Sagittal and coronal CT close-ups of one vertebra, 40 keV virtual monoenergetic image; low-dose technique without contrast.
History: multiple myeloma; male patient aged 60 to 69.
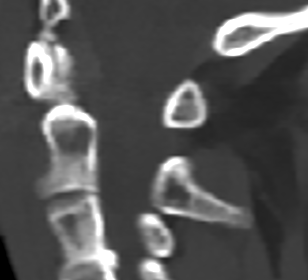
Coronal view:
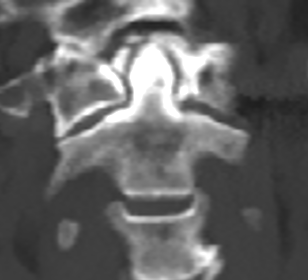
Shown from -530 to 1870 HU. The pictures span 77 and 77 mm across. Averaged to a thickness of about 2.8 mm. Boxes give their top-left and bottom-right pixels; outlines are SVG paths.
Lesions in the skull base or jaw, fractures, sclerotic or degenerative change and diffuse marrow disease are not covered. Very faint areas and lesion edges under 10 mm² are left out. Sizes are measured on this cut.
Cervical spine.
Centered on C2. Neighbors in view: C1, C3 and C4.
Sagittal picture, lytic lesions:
8 mm lytic lesion, at x1=58 y1=125 x2=88 y2=151.
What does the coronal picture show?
- 9 mm lytic lesion, in 2 parts (size of the first), outline M170 130H179L182 141L176 150H167L162 157H158L153 148L168 139Z and outline M144 127L153 131L147 135L148 146L139 150L135 147L137 141L128 138L127 133L138 132Z.